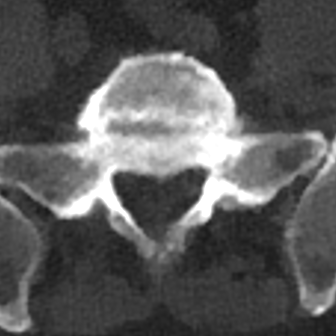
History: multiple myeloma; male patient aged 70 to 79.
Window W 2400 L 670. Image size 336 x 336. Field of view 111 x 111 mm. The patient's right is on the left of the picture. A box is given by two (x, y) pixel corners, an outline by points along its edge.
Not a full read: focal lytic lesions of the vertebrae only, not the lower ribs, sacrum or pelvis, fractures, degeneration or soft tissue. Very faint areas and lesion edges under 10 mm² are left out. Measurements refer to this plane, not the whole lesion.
Axial CT of the spine, zoomed in, 40 keV virtual monoenergetic image; unenhanced low-dose dual-energy scan.
The slice lies in the lumbar spine.
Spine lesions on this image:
No lytic lesion is recorded on this cut.